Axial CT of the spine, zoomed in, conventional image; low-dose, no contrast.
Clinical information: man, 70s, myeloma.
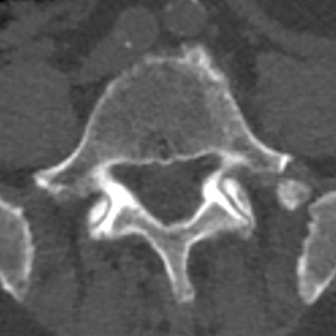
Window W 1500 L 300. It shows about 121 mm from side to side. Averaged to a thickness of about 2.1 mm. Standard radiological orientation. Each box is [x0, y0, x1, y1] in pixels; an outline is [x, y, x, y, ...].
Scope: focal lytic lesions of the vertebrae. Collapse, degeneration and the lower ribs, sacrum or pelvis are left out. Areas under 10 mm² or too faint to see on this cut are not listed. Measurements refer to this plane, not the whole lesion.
Region: lumbar spine.
Findings:
No lytic lesion was outlined on this cut.